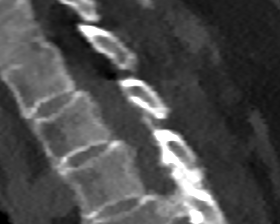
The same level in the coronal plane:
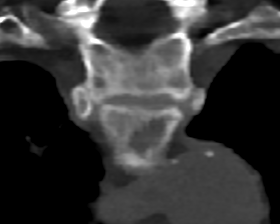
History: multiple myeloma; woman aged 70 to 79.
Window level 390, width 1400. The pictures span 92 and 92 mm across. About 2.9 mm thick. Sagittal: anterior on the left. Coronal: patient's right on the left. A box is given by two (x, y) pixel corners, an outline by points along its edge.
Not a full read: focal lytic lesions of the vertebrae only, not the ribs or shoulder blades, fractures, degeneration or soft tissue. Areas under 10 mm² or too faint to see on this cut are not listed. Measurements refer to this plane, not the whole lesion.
Sagittal and coronal CT close-ups of one vertebra, monoenergetic 40 keV image; non-contrast, dual-layer spectral CT.
The pictures show the cervical and thoracic spine.
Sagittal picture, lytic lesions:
- 6 by 4 mm lytic lesion, at (17, 84)-(30, 99).
- 12 by 5 mm lytic lesion, outline (45, 122) (52, 122) (62, 134) (64, 149) (61, 153) (57, 153) (52, 148) (52, 144) (43, 133).
- 9 by 6 mm lytic lesion, at (79, 170)-(99, 196).
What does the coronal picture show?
4 by 3 mm lytic lesion, at (93, 77)-(104, 87).
13 by 8 mm lytic lesion, outline (153, 119) (163, 121) (163, 132) (157, 138) (156, 145) (140, 151) (130, 143) (131, 134) (147, 126).
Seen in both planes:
The lesion at (43, 122)-(64, 153) (sagittal) is the one at (130, 119)-(164, 151) (coronal): 7 mm front to back, 11 mm side to side, 11 mm tall.